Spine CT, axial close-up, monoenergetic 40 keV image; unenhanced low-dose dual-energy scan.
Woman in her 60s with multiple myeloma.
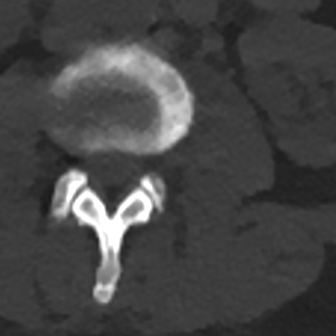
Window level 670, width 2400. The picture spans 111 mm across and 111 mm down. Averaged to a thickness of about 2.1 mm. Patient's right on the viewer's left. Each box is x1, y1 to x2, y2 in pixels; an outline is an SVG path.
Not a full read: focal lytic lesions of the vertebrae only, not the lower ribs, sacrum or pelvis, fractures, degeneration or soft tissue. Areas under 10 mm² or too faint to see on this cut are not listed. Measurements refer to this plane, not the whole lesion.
Region: lumbar spine.
Levels in the slice: L3 and L4.
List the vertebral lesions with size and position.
No focal lytic lesion is marked on this image.